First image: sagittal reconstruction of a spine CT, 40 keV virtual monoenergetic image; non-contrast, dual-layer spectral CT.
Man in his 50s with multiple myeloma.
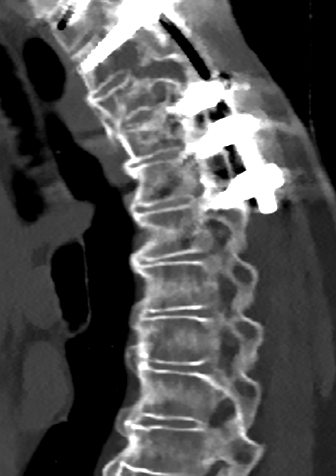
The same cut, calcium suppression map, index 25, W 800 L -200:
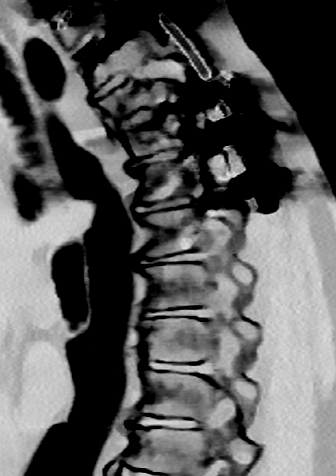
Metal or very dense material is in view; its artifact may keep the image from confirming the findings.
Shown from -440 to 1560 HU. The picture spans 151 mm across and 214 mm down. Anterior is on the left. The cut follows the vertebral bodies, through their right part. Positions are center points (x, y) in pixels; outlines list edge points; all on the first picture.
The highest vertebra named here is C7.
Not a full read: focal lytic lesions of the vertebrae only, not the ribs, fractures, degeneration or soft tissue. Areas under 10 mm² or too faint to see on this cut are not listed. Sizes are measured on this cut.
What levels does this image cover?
The image shows C7 to T11.
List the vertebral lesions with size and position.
- 0.8 x 0.6 cm lytic lesion, at center (70, 36).
- 0.9 x 0.4 cm lytic lesion, at center (169, 184).